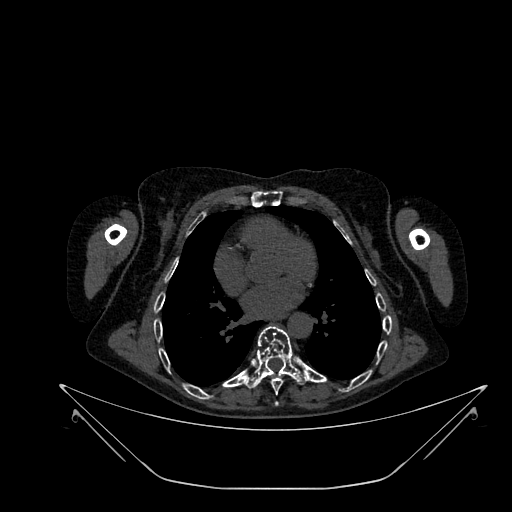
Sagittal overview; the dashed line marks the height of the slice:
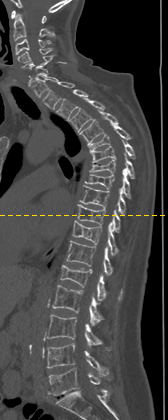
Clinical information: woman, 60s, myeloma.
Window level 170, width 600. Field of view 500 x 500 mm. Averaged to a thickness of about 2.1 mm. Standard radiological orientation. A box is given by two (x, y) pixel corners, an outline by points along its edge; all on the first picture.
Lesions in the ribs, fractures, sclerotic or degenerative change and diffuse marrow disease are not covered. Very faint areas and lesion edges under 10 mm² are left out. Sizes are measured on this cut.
First image: CT, axial slice, full field of view, conventional reconstruction; unenhanced low-dose dual-energy scan.
Levels in the slice: T9 and T10.
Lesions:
31 mm focal lytic lesion, in 4 parts (size of the first), outline (269, 329) (275, 329) (286, 337) (288, 346) (287, 353) (285, 353) (283, 350) (285, 344) (280, 339) (275, 337) (275, 335) (277, 334) (275, 331) (271, 333) (272, 339) (270, 341) (265, 335) (263, 337) (265, 341) (271, 346) (267, 346) (260, 352) (258, 347) (262, 345) (261, 337), (275, 342)-(282, 349), (271, 348)-(277, 355) and (261, 351)-(267, 358); about -30 HU inside.
Total: one focal lytic lesion.